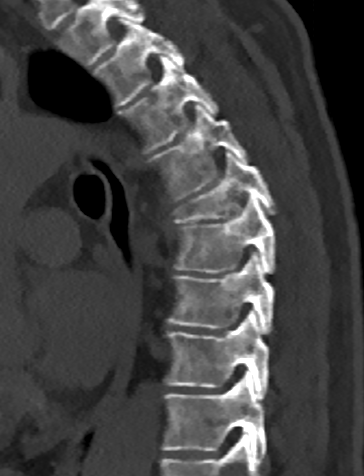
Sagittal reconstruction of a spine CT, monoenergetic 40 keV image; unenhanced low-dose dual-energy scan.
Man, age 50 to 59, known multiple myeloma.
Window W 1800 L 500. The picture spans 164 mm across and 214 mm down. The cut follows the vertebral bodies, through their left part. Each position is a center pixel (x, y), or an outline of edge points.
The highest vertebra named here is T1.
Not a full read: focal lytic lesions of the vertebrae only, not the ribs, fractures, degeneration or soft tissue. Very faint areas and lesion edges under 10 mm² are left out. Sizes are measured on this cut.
The image shows T1 to T11.
Lesions:
[{"label": "focal lytic lesion", "size": "16 x 9 mm", "location": "outline (84, 18) (92, 24) (90, 34) (92, 36) (97, 36) (98, 38) (98, 48) (95, 52) (91, 52) (82, 38) (76, 34) (76, 29)"},
{"label": "focal lytic lesion", "size": "15 x 5 mm", "location": "center (118, 78)"},
{"label": "focal lytic lesion", "size": "7 x 3 mm", "location": "center (139, 75)"},
{"label": "focal lytic lesion", "size": "6 x 4 mm", "location": "center (153, 97)"},
{"label": "focal lytic lesion", "size": "9 x 4 mm", "location": "center (173, 116)"},
{"label": "focal lytic lesion", "size": "6 x 3 mm", "location": "center (227, 311)"},
{"label": "focal lytic lesion", "size": "17 x 6 mm", "location": "center (194, 343)"},
{"label": "focal lytic lesion", "size": "8 x 4 mm", "location": "center (212, 422)"},
{"label": "focal lytic lesion", "size": "partly visible", "location": "center (233, 469)"}]